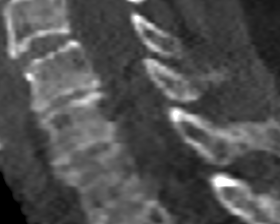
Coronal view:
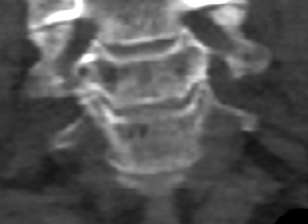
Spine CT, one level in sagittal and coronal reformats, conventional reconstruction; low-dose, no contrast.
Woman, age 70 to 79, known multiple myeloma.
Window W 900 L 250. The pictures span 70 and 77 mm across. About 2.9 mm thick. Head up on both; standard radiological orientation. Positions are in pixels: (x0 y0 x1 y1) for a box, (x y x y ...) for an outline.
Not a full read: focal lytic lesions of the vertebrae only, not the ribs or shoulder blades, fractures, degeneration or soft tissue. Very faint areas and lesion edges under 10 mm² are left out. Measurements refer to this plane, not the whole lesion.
Region: cervical and thoracic spine.
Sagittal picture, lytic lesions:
| Finding | Size | Location |
|---|---|---|
| osteolytic lesion | 0.5 x 0.3 cm | (51 114 68 127) |
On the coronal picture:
| Label | Size on this cut | Position |
|---|---|---|
| osteolytic lesion | 0.5 x 0.4 cm | (102 67 119 81) |
| osteolytic lesion | 0.7 x 0.3 cm | (120 123 147 137) |
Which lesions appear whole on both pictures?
Sagittal (51 114 68 127) matches coronal (120 123 147 137); AP 4 mm, transverse 7 mm, craniocaudal 4 mm.